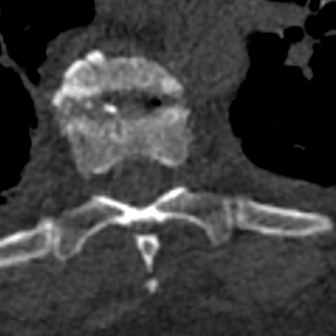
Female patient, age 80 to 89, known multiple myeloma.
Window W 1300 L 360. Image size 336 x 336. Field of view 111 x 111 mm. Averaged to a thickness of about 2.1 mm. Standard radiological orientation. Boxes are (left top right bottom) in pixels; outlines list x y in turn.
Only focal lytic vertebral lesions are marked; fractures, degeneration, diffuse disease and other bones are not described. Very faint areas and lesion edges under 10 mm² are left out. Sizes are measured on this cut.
Axial CT of the spine, zoomed in, standard (polyenergetic) image; low-dose, no contrast.
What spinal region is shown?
The slice lies in the thoracic spine.
The slice cuts parts of T8, T9 and T10.
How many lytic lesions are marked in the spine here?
No lytic lesion is recorded on this cut.